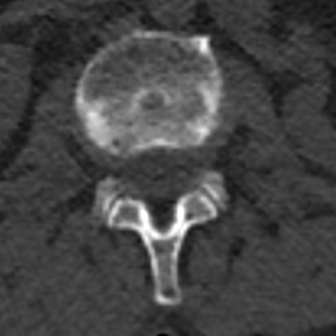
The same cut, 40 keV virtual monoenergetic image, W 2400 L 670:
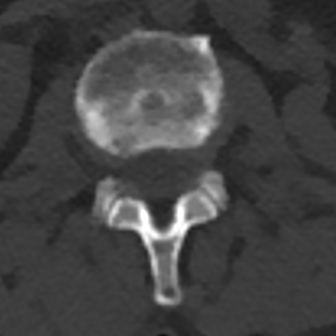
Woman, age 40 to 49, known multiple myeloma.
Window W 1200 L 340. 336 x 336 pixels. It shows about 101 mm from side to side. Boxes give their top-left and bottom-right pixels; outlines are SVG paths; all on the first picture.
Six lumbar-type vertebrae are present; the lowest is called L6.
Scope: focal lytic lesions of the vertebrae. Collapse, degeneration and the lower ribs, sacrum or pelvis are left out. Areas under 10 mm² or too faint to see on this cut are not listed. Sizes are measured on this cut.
Top picture: axial CT slice, enlarged on the vertebra, standard (polyenergetic) image; low-dose technique without contrast.
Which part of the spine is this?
Lumbar spine.
Levels in the slice: L2 and L3.
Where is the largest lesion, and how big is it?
No focal lytic lesion is marked on this image.